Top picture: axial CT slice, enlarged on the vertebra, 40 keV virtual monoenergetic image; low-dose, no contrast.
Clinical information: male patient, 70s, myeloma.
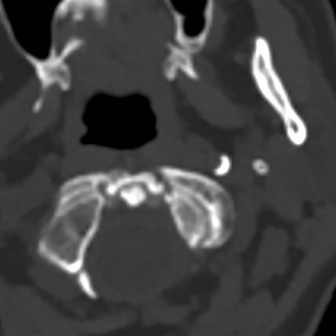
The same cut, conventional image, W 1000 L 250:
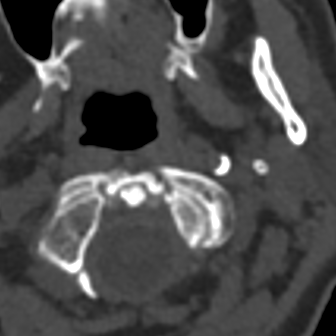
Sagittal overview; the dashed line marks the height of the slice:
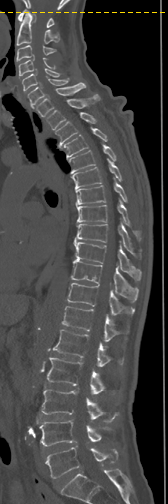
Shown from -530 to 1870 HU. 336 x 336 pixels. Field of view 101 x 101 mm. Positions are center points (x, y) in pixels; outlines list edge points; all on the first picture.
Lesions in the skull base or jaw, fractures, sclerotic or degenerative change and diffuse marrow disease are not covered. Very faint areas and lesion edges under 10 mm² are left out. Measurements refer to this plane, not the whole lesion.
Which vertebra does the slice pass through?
The slice cuts parts of C1 and C2.
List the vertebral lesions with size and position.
No lytic lesion is recorded on this cut.